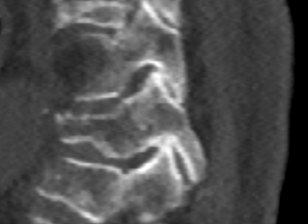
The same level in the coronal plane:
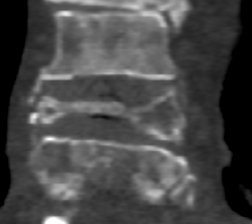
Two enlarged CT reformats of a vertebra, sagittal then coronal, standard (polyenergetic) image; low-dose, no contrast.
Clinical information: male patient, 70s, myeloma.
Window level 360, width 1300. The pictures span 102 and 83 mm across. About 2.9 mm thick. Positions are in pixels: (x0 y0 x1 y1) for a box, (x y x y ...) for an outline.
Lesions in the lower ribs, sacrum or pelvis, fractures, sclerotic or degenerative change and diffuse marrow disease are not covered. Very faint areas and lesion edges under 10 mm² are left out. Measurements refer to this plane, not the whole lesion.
Thoracic spine.
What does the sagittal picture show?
24 x 10 mm osteolytic lesion, outline (126 110 130 113 130 125 127 128 132 135 130 138 111 142 105 140 101 130 87 134 62 135 60 133 60 128 71 121 77 125 87 125 90 120 94 119 120 119).
18 x 11 mm osteolytic lesion, outline (61 169 104 171 106 178 101 180 104 189 103 203 97 204 93 194 78 180 70 180 64 189 55 189 54 187 60 183).
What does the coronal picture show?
12 x 5 mm osteolytic lesion, at (63 20 79 55).
11 x 8 mm osteolytic lesion, at (143 102 174 126).
11 x 7 mm osteolytic lesion, at (48 146 71 174).
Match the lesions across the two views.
The lesion at (60 110 132 142) (sagittal) is the one at (143 102 174 126) (coronal): 24 mm front to back, 10 mm side to side, 11 mm tall.